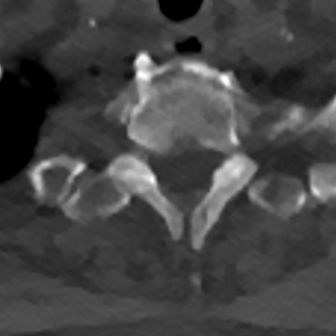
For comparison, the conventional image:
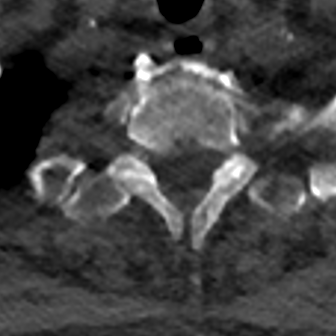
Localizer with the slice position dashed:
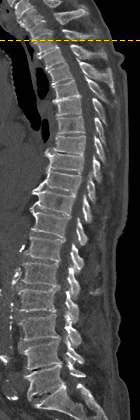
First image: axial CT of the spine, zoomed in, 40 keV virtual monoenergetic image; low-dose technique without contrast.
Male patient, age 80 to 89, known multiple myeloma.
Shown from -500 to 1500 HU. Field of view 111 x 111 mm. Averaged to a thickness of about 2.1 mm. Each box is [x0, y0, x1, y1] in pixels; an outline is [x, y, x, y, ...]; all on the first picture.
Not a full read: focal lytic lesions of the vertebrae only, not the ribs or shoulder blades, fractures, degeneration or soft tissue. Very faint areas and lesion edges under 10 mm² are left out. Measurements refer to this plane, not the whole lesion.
Levels in the slice: C7, T1 and T2.
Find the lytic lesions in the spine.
No focal lytic lesion is marked on this image.